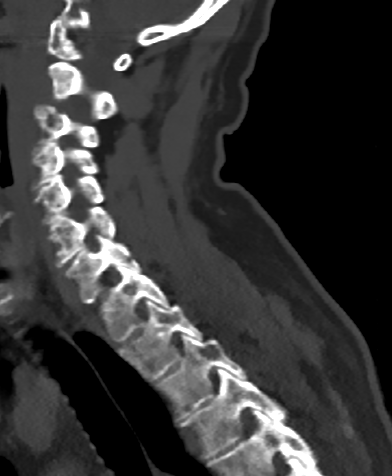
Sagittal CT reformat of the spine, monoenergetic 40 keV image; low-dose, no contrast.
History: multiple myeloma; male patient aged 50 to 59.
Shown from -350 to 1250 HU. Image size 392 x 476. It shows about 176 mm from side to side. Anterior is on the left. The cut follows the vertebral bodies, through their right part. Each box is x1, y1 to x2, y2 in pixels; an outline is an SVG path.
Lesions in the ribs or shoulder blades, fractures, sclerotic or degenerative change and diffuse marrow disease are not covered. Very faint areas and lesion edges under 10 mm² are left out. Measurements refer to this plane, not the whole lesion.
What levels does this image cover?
The image shows C1 to T6.
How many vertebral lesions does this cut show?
Four osteolytic lesions.
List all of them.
5 x 3 mm osteolytic lesion, at x1=47 y1=114 x2=54 y2=125.
6 x 4 mm osteolytic lesion, at x1=145 y1=360 x2=154 y2=371.
6 x 4 mm osteolytic lesion, at x1=190 y1=391 x2=200 y2=401.
10 x 5 mm osteolytic lesion, at x1=219 y1=422 x2=239 y2=434.